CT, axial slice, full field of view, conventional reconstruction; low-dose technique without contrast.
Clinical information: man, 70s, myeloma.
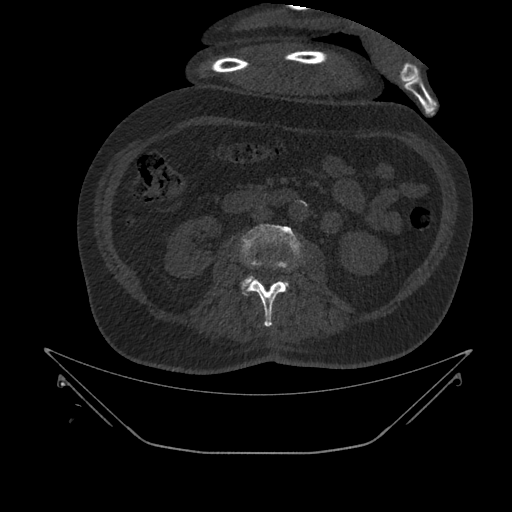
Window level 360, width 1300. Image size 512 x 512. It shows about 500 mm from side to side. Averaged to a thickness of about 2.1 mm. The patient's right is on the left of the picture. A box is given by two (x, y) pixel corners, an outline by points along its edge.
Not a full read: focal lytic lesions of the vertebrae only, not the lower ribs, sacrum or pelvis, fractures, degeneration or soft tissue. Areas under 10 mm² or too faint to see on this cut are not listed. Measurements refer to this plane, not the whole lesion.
Region: lumbar spine.
Findings:
No lytic lesion was outlined on this cut.